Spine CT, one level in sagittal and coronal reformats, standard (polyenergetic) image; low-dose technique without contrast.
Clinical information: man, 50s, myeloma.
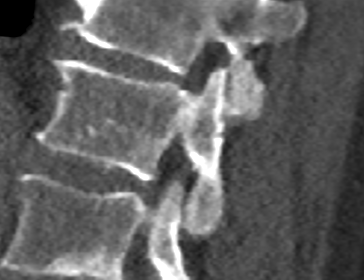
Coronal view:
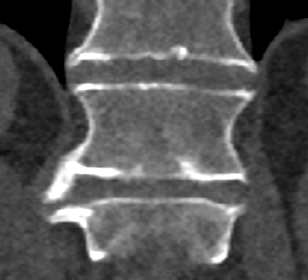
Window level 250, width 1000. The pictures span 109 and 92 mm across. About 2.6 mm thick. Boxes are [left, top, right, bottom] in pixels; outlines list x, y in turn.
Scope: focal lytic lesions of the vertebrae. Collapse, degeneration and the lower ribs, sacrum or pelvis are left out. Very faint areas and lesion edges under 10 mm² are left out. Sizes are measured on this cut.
Thoracic and lumbar spine.
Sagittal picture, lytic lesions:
[{"label": "lytic lesion", "size": "0.8 x 0.5 cm", "location": "[222, 11, 244, 32]"}]
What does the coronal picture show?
No lytic lesion is recorded on this cut.